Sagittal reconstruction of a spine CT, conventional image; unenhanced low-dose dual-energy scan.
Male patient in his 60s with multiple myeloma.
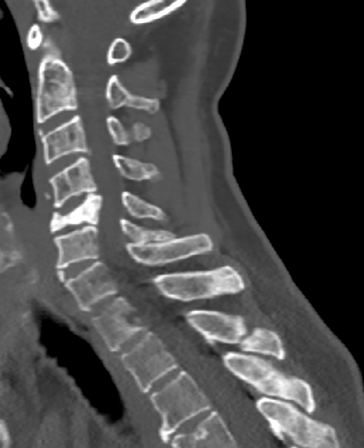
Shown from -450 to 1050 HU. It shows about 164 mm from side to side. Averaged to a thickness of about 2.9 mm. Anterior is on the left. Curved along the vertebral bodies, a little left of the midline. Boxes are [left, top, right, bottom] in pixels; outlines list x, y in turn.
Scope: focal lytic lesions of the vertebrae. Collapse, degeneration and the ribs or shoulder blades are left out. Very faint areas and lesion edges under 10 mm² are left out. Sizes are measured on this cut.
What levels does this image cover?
Levels shown: C1 to T4.
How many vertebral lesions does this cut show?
Two focal osteolytic lesions.
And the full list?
6 x 5 mm focal osteolytic lesion, at [58, 180, 69, 193].
4 x 3 mm focal osteolytic lesion, at [70, 168, 78, 175].